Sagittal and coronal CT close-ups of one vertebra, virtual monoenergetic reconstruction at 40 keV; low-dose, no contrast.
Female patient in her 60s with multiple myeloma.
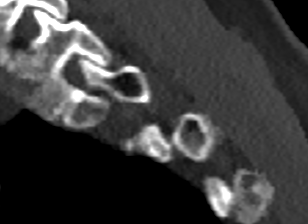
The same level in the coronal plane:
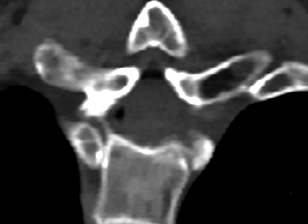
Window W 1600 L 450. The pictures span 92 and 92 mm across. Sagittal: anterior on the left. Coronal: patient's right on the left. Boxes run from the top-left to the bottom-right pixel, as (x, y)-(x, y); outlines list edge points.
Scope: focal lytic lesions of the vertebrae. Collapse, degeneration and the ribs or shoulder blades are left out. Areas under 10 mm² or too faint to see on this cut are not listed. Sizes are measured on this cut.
The pictures show the cervical and thoracic spine.
The pictures are centered on T2. Also in view: C7, T1, T3 and T4.
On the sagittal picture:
8 x 6 mm osteolytic lesion, at (114, 73)-(138, 96).
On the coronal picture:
12 x 6 mm osteolytic lesion, at (201, 68)-(237, 97).
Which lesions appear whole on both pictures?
The lesion at (114, 73)-(138, 96) (sagittal) is the one at (201, 68)-(237, 97) (coronal).